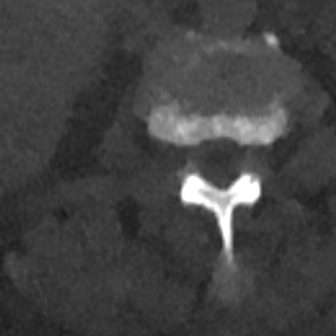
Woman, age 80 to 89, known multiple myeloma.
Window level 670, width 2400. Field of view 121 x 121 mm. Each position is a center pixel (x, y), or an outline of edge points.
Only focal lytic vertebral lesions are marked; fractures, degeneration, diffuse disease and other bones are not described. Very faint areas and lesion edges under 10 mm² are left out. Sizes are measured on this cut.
Spine CT, axial close-up, 40 keV virtual monoenergetic image; unenhanced low-dose dual-energy scan.
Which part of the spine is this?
Region: lumbar spine.
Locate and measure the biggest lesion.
No lytic lesion was outlined on this cut.